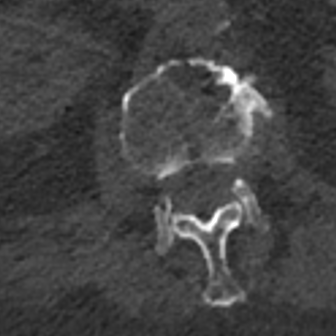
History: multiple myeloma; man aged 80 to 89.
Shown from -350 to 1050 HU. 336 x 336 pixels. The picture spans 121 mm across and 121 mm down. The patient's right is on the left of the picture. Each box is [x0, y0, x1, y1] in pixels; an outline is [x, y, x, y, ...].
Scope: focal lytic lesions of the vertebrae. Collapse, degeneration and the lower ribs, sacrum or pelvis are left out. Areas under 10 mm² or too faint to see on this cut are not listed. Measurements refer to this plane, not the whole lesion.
Axial CT of the spine, zoomed in, standard (polyenergetic) image; low-dose technique without contrast.
The slice lies in the lumbar spine.
Findings:
24 by 14 mm focal lytic lesion, outline [185, 64, 205, 69, 210, 74, 202, 84, 206, 85, 212, 82, 218, 87, 229, 90, 227, 99, 219, 105, 219, 110, 213, 116, 202, 116, 199, 111, 201, 105, 210, 100, 208, 97, 199, 92, 194, 94, 183, 89, 167, 76, 172, 66, 179, 67].
In all, one focal lytic lesion on this image.